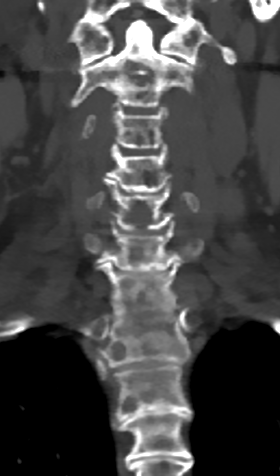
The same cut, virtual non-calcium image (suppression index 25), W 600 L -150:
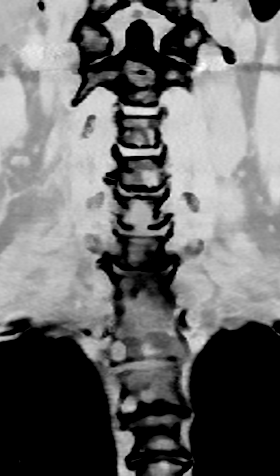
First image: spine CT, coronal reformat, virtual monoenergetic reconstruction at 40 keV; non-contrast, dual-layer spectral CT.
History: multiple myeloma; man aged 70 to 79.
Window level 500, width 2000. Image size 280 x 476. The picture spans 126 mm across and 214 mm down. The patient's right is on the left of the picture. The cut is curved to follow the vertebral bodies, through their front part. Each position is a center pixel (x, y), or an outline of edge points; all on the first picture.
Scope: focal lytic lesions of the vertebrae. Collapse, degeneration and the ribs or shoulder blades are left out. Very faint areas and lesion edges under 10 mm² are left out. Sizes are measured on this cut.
Levels shown: C1 to T4.
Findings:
Lytic lesion, 6 x 3 mm, at center (110, 74). Lytic lesion, 16 x 10 mm, at center (139, 73). 5 x 3 mm lytic lesion, at center (172, 74). 6 x 2 mm lytic lesion, in 2 parts (size of the first), center (150, 136) and center (140, 139). Lytic lesion, 10 x 8 mm, at center (149, 177). 14 x 12 mm lytic lesion, at center (139, 214). 8 x 7 mm lytic lesion, at center (135, 253). Lytic lesion, 8 x 6 mm, in 2 parts (size of the first), center (143, 297) and center (150, 286). 8 x 7 mm lytic lesion, at center (118, 350). 18 x 6 mm lytic lesion, at center (155, 328). Lytic lesion, 6 x 3 mm, at center (145, 349). 8 x 6 mm lytic lesion, in 2 parts (size of the first), center (129, 404) and center (147, 397). 8 x 3 mm lytic lesion, at center (162, 443). Lytic lesion, partly shown, at center (160, 468).
In all, 14 lytic lesions on this image.